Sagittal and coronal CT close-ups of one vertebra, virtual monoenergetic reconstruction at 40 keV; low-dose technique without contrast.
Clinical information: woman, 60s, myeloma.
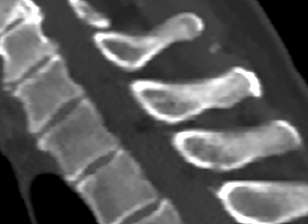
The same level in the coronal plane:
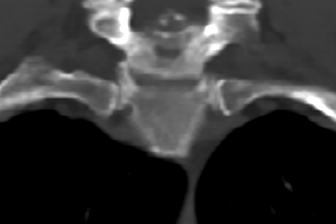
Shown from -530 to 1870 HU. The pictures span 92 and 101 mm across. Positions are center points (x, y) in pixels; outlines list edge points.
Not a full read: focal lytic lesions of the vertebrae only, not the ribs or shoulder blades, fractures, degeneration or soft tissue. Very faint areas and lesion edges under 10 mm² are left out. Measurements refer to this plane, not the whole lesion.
The pictures show the cervical and thoracic spine.
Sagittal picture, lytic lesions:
No focal lytic lesion is marked on this image.
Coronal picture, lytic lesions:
No lytic lesion was outlined on this cut.